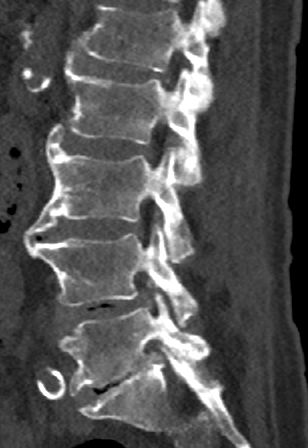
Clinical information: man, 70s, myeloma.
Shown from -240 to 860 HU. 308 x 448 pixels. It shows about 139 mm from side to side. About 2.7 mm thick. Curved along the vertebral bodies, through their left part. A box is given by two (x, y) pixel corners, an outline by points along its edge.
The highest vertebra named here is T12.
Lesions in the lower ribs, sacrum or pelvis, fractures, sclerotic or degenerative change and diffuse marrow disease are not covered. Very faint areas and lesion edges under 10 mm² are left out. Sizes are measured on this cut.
Sagittal CT reformat of the spine, conventional image; low-dose, no contrast.
Levels shown: T12 to L5.
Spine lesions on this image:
No lytic lesion was outlined on this cut.